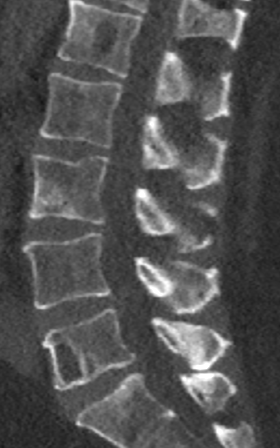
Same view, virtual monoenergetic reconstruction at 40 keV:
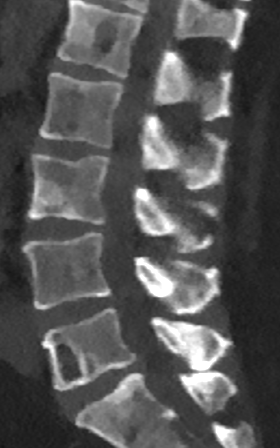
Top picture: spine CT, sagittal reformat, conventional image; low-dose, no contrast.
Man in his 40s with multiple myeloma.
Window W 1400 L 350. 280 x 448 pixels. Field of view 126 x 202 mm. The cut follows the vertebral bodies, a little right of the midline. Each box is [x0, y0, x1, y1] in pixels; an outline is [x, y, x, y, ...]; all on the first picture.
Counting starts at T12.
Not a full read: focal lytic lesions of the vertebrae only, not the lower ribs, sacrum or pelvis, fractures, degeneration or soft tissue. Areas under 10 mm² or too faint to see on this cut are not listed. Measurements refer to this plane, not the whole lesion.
Levels shown: T12 to L5.
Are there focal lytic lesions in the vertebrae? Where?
- Osteolytic lesion, 14 x 10 mm, at [93, 21, 116, 52]; about 20 HU inside.
- Osteolytic lesion, 17 x 9 mm, at [57, 344, 81, 380]; about 10 HU inside.